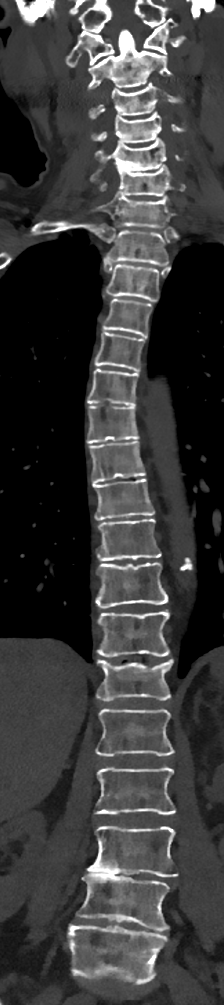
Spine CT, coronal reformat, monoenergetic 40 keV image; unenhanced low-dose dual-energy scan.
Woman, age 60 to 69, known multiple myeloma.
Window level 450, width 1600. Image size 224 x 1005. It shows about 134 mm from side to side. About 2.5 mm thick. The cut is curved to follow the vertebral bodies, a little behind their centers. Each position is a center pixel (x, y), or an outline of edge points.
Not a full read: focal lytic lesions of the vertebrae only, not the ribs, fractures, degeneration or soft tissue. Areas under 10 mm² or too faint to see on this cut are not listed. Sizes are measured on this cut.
Vertebrae in view: C1 to L5.
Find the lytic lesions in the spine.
[{"label": "focal lytic lesion", "size": "8 x 6 mm", "location": "center (144, 96)"},
{"label": "focal lytic lesion", "size": "8 x 5 mm", "location": "center (153, 154)"},
{"label": "focal lytic lesion", "size": "14 x 4 mm", "location": "center (106, 348)"},
{"label": "focal lytic lesion", "size": "10 x 4 mm", "location": "center (103, 414)"},
{"label": "focal lytic lesion", "size": "19 x 7 mm", "location": "center (144, 583)"},
{"label": "focal lytic lesion", "size": "4 x 4 mm", "location": "center (107, 834)"},
{"label": "focal lytic lesion", "size": "7 x 5 mm", "location": "center (106, 889)"},
{"label": "focal lytic lesion", "size": "8 x 6 mm", "location": "center (95, 938)"}]